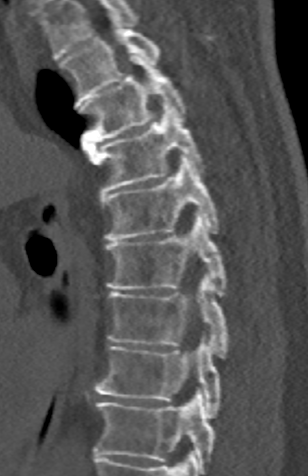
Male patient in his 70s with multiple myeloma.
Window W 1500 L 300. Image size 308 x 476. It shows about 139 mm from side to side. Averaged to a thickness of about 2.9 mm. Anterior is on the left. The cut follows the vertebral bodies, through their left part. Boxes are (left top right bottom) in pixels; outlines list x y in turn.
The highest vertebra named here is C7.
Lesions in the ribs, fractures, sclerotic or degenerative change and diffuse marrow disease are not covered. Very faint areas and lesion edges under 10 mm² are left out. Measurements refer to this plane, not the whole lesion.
Sagittal reconstruction of a spine CT, conventional reconstruction; low-dose technique without contrast.
Levels shown: C7 to T10.
Levels:
C7: (26 0 52 14)
T1: (39 0 136 58)
T2: (61 22 160 105)
T3: (81 60 186 146)
T4: (84 106 203 193)
T5: (100 156 218 240)
T6: (106 213 225 295)
T7: (109 276 227 357)
T8: (96 342 220 416)
T9: (95 390 214 472)
T10: (96 452 197 475)
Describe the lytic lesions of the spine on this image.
7 by 5 mm focal lytic lesion, at (48 14 63 24). Focal lytic lesion, 5 by 4 mm, at (117 94 125 103). Focal lytic lesion, 12 by 7 mm, at (125 150 140 175). Focal lytic lesion, 18 by 12 mm, outline (122 198 128 202 135 201 140 206 148 204 142 200 142 198 144 198 149 203 147 205 149 224 142 226 139 229 132 229 131 226 133 221 141 215 143 210 130 205 125 209 123 208 120 204 120 199). 16 by 10 mm focal lytic lesion, outline (146 250 155 260 156 269 152 274 149 283 142 284 137 274 139 267 134 254). Focal lytic lesion, 7 by 5 mm, at (117 299 129 313). Focal lytic lesion, 7 by 6 mm, seen as 2 separate areas, of which the first was measured, (143 327 157 339) and (148 304 157 317). Focal lytic lesion, 6 by 5 mm, at (165 303 176 314). Focal lytic lesion, 10 by 7 mm, at (143 363 162 377). 5 by 4 mm focal lytic lesion, at (163 427 172 437). Focal lytic lesion, partly visible, at (115 468 137 475).
In all, eleven focal lytic lesions on this image.